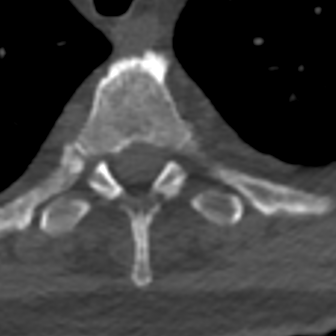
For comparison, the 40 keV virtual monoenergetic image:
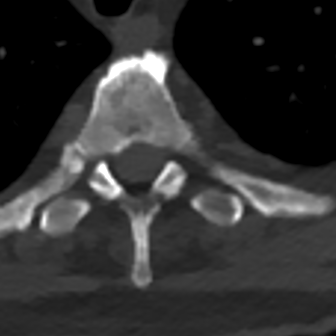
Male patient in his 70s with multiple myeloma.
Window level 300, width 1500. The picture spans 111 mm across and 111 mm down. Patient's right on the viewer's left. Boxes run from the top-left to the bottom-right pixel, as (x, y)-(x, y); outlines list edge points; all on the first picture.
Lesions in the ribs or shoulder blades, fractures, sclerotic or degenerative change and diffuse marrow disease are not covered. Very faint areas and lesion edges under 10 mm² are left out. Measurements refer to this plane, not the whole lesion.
Top picture: transverse CT image centered on the spine, standard (polyenergetic) image; non-contrast, dual-layer spectral CT.
Thoracic spine.
Levels in the slice: T3 and T4.
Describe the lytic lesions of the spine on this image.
| Label | Size on this cut | Position |
|---|---|---|
| lytic lesion | 8 x 4 mm | (111, 87)-(125, 107) |